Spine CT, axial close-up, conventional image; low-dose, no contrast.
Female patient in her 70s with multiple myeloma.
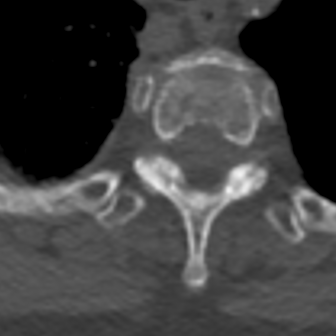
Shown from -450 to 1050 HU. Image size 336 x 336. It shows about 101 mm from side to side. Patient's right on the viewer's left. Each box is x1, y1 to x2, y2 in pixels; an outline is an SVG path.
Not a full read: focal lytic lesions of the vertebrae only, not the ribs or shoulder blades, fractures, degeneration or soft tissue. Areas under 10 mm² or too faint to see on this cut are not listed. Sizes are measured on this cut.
Region: thoracic spine.
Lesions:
No lytic lesion was outlined on this cut.